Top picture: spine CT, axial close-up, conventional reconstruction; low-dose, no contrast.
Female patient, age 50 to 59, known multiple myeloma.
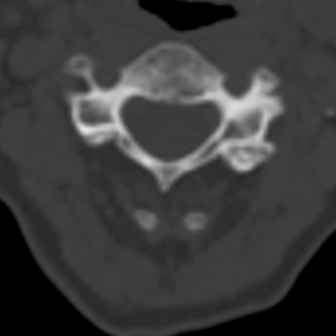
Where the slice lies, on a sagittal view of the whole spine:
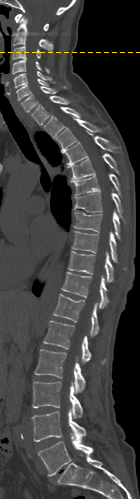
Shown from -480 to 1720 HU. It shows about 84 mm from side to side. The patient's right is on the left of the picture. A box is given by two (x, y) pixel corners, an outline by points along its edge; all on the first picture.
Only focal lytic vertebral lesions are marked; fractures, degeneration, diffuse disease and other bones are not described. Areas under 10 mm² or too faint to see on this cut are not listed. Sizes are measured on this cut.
Levels in the slice: C2 and C3.
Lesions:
No focal lytic lesion is marked on this image.